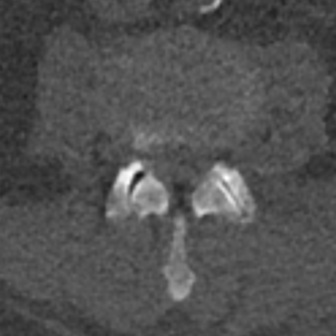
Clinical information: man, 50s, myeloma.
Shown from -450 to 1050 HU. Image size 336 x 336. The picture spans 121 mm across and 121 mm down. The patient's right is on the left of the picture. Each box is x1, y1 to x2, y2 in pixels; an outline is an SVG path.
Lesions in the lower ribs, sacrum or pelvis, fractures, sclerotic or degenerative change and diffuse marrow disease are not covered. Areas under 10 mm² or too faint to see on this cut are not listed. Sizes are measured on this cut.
Spine CT, axial close-up, conventional reconstruction; low-dose, no contrast.
Lumbar spine.
Levels in the slice: L3 and L4.
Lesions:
No lytic lesion is recorded on this cut.